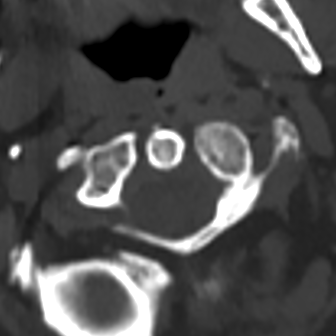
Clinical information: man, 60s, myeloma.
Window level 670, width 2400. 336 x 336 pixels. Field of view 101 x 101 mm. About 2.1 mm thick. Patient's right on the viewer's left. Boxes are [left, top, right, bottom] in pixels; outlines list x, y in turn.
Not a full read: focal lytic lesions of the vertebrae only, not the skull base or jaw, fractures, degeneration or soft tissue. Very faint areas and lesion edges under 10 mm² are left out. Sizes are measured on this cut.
Transverse CT image centered on the spine, 40 keV virtual monoenergetic image; non-contrast, dual-layer spectral CT.
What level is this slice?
Levels in the slice: C1 and C2.
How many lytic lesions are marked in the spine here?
No focal lytic lesion is marked on this image.